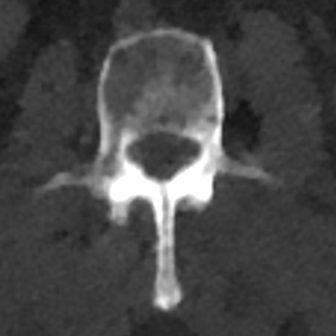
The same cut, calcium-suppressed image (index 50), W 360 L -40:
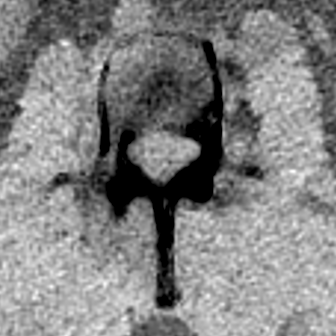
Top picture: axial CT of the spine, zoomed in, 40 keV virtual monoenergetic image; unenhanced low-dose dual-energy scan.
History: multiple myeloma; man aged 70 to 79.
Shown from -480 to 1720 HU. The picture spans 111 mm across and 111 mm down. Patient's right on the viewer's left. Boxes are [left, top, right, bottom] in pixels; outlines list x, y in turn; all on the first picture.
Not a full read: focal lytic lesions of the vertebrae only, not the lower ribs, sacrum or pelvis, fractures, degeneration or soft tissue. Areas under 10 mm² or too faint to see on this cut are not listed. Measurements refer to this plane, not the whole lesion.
The slice lies in the lumbar spine.
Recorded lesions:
6 x 5 mm focal lytic lesion, at [112, 49, 126, 65]. 9 x 7 mm focal lytic lesion, at [180, 53, 203, 74].
Summary: two focal lytic lesions. Largest: 9 x 7 mm.